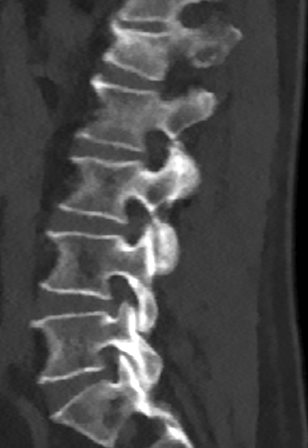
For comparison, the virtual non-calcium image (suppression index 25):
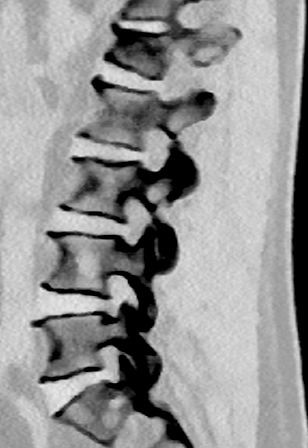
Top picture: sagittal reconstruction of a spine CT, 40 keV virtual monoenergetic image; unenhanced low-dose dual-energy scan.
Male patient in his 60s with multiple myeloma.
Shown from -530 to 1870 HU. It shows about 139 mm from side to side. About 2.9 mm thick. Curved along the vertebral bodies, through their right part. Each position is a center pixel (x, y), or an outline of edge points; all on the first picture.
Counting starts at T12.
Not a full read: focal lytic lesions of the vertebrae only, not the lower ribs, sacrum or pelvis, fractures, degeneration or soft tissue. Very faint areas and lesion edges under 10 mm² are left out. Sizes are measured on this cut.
The image shows T12 to L5.
Recorded lesions:
Lytic lesion, 14 x 8 mm, at center (89, 264). 7 x 4 mm lytic lesion, at center (83, 361).
Total: two lytic lesions. The largest measures 14 x 8 mm.